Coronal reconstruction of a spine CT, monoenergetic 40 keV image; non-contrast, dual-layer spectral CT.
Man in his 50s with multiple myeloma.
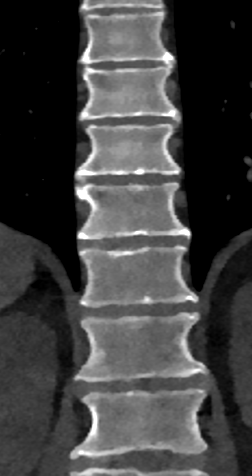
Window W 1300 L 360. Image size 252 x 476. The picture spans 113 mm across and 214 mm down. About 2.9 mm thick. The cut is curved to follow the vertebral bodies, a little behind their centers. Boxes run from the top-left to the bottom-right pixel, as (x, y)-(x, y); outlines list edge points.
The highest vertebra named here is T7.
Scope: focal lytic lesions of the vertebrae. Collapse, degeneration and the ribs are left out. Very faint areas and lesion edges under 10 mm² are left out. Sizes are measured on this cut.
Levels shown: T7 to L3.
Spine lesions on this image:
Lytic lesion, 8 x 6 mm, at (90, 75)-(106, 87).